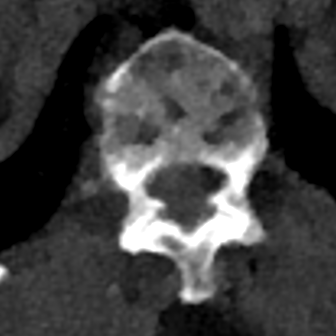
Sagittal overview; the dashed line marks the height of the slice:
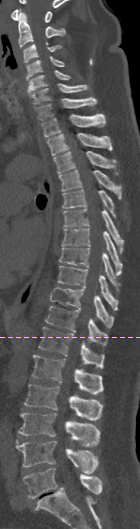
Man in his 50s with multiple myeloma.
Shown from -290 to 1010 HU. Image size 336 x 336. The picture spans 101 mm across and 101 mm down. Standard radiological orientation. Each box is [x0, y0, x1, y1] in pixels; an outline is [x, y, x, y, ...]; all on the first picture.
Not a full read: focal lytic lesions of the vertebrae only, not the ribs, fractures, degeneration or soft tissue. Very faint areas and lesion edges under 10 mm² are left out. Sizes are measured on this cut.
First image: transverse CT image centered on the spine, monoenergetic 40 keV image; low-dose technique without contrast.
Levels in the slice: T11 and T12.
T12 lies at [100, 31, 265, 251].
Findings:
Focal lytic lesion, 14 x 8 mm, outline [119, 115, 147, 119, 160, 129, 160, 133, 151, 144, 135, 144, 126, 139, 124, 128, 117, 127, 116, 117].
Focal lytic lesion, 14 x 8 mm, outline [166, 44, 170, 45, 173, 53, 180, 55, 180, 67, 169, 72, 160, 69, 150, 78, 140, 75, 136, 71, 139, 58, 146, 53, 157, 53].
Focal lytic lesion, 8 x 5 mm, outline [166, 96, 183, 109, 183, 117, 174, 121, 165, 116, 163, 99].
Focal lytic lesion, 6 x 4 mm, at [204, 130, 222, 144].
Focal lytic lesion, 5 x 4 mm, at [220, 83, 232, 95].
Focal lytic lesion, 6 x 4 mm, at [220, 110, 239, 124].